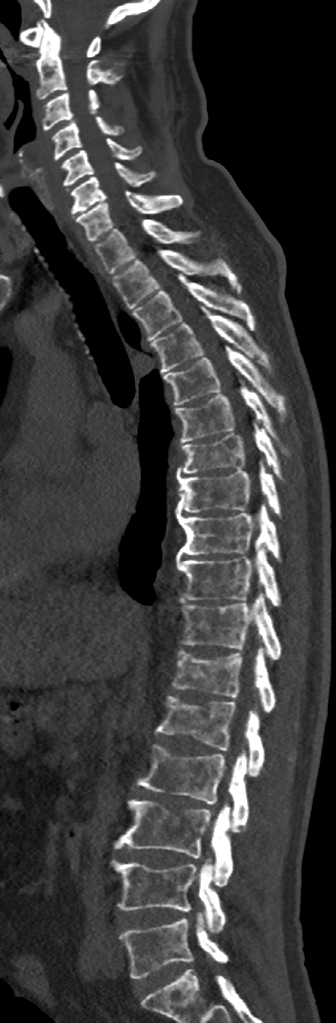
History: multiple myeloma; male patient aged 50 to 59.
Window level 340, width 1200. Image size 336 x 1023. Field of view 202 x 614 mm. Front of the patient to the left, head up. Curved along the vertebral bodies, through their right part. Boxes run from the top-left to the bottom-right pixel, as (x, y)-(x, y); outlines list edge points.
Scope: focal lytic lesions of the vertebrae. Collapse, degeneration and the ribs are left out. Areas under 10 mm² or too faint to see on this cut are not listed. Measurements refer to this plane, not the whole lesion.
Sagittal reconstruction of a spine CT, conventional image; low-dose technique without contrast.
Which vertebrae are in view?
The image shows C1 to L5.
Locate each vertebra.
C1: (20, 20)-(100, 56)
C2: (36, 24)-(120, 98)
C3: (43, 90)-(99, 129)
C4: (52, 117)-(122, 158)
C5: (62, 139)-(141, 185)
C6: (71, 163)-(155, 213)
C7: (76, 191)-(182, 240)
T1: (96, 219)-(193, 272)
T2: (112, 250)-(240, 308)
T3: (133, 277)-(254, 340)
T4: (150, 311)-(267, 372)
T5: (164, 348)-(283, 413)
T6: (176, 387)-(273, 441)
T7: (181, 426)-(279, 476)
T8: (177, 461)-(281, 515)
T9: (176, 504)-(279, 559)
T10: (177, 545)-(279, 605)
T11: (182, 594)-(281, 659)
T12: (173, 650)-(275, 711)
L1: (155, 696)-(263, 775)
L2: (138, 746)-(248, 831)
L3: (114, 800)-(232, 886)
L4: (112, 861)-(225, 931)
L5: (120, 916)-(227, 978)
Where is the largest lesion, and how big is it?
Osteolytic lesion, 3.0 x 1.8 cm, seen as 3 separate areas, of which the first was measured, outline (134, 870) (136, 870) (138, 874) (155, 873) (160, 875) (165, 882) (169, 881) (174, 884) (175, 895) (163, 899) (165, 897) (163, 893) (154, 892) (149, 894) (149, 899) (141, 901) (144, 899) (140, 895) (128, 894) (133, 887) (132, 886) (135, 884) (130, 879) (130, 875), (168, 868)-(191, 884) and (176, 897)-(183, 902); mean about 60 HU.
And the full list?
- Osteolytic lesion, 0.7 x 0.6 cm, at (43, 66)-(53, 77).
- Osteolytic lesion, 1.4 x 0.7 cm, at (101, 247)-(114, 266); mean about 40 HU.
- Osteolytic lesion, 1.2 x 0.6 cm, seen as 2 separate areas, of which the first was measured, (120, 278)-(132, 296) and (132, 282)-(141, 287); mean about 50 HU.
- Osteolytic lesion, 1.8 x 1.2 cm, at (146, 301)-(167, 329); mean about 120 HU.
- Osteolytic lesion, 2.2 x 1.2 cm, at (165, 331)-(184, 364); mean about 70 HU.
- Osteolytic lesion, 2.3 x 1.4 cm, outline (196, 369) (200, 369) (200, 372) (206, 378) (213, 379) (203, 380) (201, 382) (203, 384) (199, 388) (199, 390) (194, 391) (194, 394) (182, 396) (179, 391) (176, 378) (181, 378) (189, 384) (192, 384) (196, 379) (194, 377) (187, 377) (186, 375) (187, 373) (194, 371); mean about 70 HU.
- Osteolytic lesion, 1.9 x 1.5 cm, at (196, 404)-(224, 429); mean about 70 HU.
- Osteolytic lesion, 0.9 x 0.4 cm, at (197, 448)-(210, 457).
- Osteolytic lesion, 0.5 x 0.4 cm, at (207, 444)-(213, 450).
- Osteolytic lesion, 0.6 x 0.4 cm, at (223, 453)-(230, 462).
- Osteolytic lesion, 0.8 x 0.6 cm, at (224, 438)-(235, 448).
- Osteolytic lesion, 1.4 x 1.0 cm, seen as 3 separate areas, of which the first was measured, (211, 483)-(227, 504), (193, 480)-(206, 491) and (195, 495)-(203, 508); mean about 60 HU.
- Osteolytic lesion, 1.5 x 1.0 cm, seen as 3 separate areas, of which the first was measured, (206, 521)-(224, 545), (240, 527)-(248, 533) and (230, 543)-(237, 548); mean about 60 HU.
- Osteolytic lesion, 2.5 x 1.7 cm, seen as 2 separate areas, of which the first was measured, outline (214, 564) (222, 565) (222, 570) (220, 571) (222, 575) (219, 577) (221, 581) (213, 582) (211, 579) (212, 576) (206, 575) (205, 579) (202, 582) (203, 585) (200, 588) (203, 596) (196, 596) (192, 592) (193, 580) (195, 577) (193, 572) (196, 566) (205, 565) (202, 567) (203, 569) (210, 569) (213, 567) and (228, 561)-(235, 578); mean about 70 HU.
- Osteolytic lesion, 1.6 x 1.3 cm, seen as 3 separate areas, of which the first was measured, (209, 610)-(230, 632), (192, 627)-(206, 641) and (190, 611)-(200, 621); mean about 80 HU.
- Osteolytic lesion, 0.7 x 0.3 cm, at (201, 665)-(208, 674).
- Osteolytic lesion, 0.9 x 0.3 cm, at (171, 712)-(176, 725).
- Osteolytic lesion, 0.6 x 0.3 cm, at (204, 726)-(214, 731).
- Osteolytic lesion, 0.8 x 0.6 cm, at (214, 733)-(224, 744).
- Osteolytic lesion, 2.0 x 1.7 cm, seen as 2 separate areas, of which the first was measured, (151, 761)-(182, 792) and outline (198, 762) (202, 762) (203, 767) (200, 769) (200, 772) (196, 778) (197, 782) (201, 780) (204, 774) (209, 774) (211, 770) (214, 770) (216, 772) (216, 775) (212, 776) (201, 789) (197, 786) (190, 786) (192, 784) (192, 781) (190, 779) (194, 776) (193, 767); mean about 70 HU.
- Osteolytic lesion, 2.3 x 1.8 cm, seen as 2 separate areas, of which the first was measured, (162, 816)-(198, 846) and outline (153, 808) (159, 808) (162, 811) (162, 814) (153, 817) (154, 820) (151, 823) (153, 828) (151, 832) (147, 833) (144, 836) (148, 838) (148, 843) (154, 844) (139, 845) (135, 842) (133, 835) (136, 833) (144, 833) (140, 830) (141, 825) (143, 821) (147, 818) (147, 813) (150, 809); mean about 60 HU.
- Osteolytic lesion, 0.6 x 0.3 cm, at (195, 822)-(203, 827).
- Osteolytic lesion, 3.0 x 1.8 cm, seen as 3 separate areas, of which the first was measured, outline (134, 870) (136, 870) (138, 874) (155, 873) (160, 875) (165, 882) (169, 881) (174, 884) (175, 895) (163, 899) (165, 897) (163, 893) (154, 892) (149, 894) (149, 899) (141, 901) (144, 899) (140, 895) (128, 894) (133, 887) (132, 886) (135, 884) (130, 879) (130, 875), (168, 868)-(191, 884) and (176, 897)-(183, 902); mean about 60 HU.
- Osteolytic lesion, 1.9 x 1.4 cm, seen as 2 separate areas, of which the first was measured, (132, 931)-(159, 956) and (136, 964)-(146, 968); mean about 60 HU.
- Osteolytic lesion, 0.7 x 0.3 cm, at (170, 952)-(181, 956).